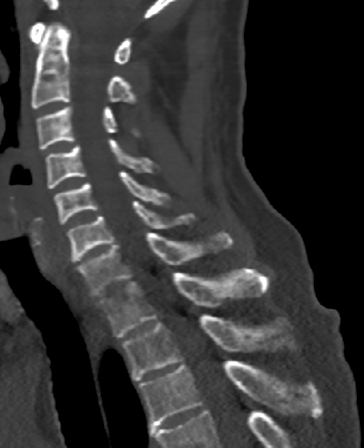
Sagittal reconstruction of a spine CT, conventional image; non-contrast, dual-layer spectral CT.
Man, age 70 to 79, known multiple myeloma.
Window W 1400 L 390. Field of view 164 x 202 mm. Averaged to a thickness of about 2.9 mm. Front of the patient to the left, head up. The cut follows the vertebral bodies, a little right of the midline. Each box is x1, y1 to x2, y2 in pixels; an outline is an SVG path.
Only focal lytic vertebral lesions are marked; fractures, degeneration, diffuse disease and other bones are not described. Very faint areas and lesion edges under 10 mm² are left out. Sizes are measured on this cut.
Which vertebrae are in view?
The image shows C1 to T4.
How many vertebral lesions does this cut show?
Two lytic lesions.
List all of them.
- Lytic lesion, 6 x 3 mm, at x1=41 y1=75 x2=53 y2=81.
- Lytic lesion, 4 x 3 mm, at x1=80 y1=197 x2=86 y2=204.